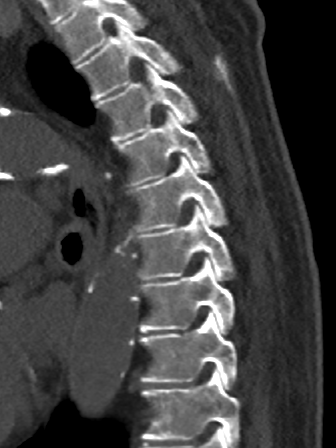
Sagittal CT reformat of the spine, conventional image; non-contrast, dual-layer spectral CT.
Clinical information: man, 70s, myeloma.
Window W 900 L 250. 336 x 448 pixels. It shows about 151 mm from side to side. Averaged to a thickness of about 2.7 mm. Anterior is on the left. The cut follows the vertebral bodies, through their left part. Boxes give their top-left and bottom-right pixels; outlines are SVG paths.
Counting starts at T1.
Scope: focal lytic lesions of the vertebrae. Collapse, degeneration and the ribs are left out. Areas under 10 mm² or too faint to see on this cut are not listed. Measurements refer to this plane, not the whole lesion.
Levels shown: T1 to T11.
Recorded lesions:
| Finding | Size | Location |
|---|---|---|
| focal osteolytic lesion | 5 x 3 mm | x1=123 y1=115 x2=130 y2=124 |